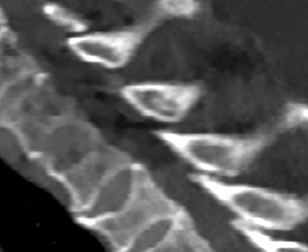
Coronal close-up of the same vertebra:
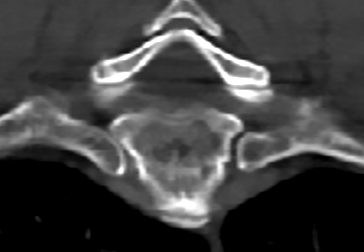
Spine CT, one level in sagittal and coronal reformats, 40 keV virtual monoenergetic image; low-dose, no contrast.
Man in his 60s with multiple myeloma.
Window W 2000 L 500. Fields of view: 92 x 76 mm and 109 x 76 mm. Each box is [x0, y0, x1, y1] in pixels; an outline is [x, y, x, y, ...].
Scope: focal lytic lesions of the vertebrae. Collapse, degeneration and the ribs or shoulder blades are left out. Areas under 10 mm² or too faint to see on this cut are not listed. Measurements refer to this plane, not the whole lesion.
Region: cervical and thoracic spine.
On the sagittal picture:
Partly shown focal lytic lesion, at [0, 44, 17, 56].
0.6 x 0.4 cm focal lytic lesion, at [43, 98, 58, 115].
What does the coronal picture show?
- 1.2 x 0.6 cm focal lytic lesion, at [152, 138, 190, 161].